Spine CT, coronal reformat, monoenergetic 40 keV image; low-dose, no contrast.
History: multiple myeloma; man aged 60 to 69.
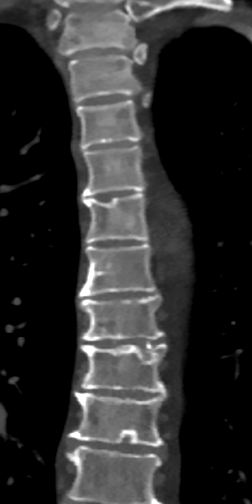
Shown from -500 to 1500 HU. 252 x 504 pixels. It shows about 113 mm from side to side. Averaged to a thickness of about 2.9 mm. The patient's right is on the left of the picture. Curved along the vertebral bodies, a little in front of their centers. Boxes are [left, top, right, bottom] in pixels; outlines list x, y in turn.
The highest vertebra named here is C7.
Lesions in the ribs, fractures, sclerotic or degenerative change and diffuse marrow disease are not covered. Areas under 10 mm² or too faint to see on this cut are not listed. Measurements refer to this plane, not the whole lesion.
Levels shown: C7 to T10.
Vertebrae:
C7: [55, 0, 121, 6]
T1: [57, 10, 136, 54]
T2: [68, 56, 139, 100]
T3: [77, 101, 141, 147]
T4: [83, 146, 144, 195]
T5: [83, 193, 147, 242]
T6: [79, 244, 154, 295]
T7: [82, 296, 163, 340]
T8: [81, 344, 165, 392]
T9: [70, 393, 163, 446]
T10: [68, 447, 160, 503]
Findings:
Osteolytic lesion, 9 by 5 mm, at [94, 157, 104, 174]. Osteolytic lesion, 12 by 6 mm, at [96, 207, 108, 232]. Osteolytic lesion, 10 by 5 mm, at [88, 404, 98, 424]. Osteolytic lesion, 9 by 3 mm, at [143, 409, 150, 428].
Total: four osteolytic lesions. Largest: 12 by 6 mm.